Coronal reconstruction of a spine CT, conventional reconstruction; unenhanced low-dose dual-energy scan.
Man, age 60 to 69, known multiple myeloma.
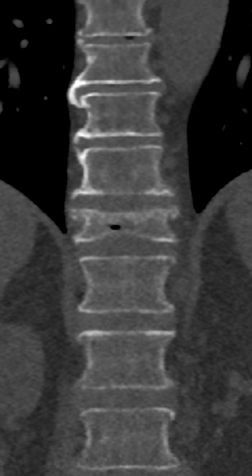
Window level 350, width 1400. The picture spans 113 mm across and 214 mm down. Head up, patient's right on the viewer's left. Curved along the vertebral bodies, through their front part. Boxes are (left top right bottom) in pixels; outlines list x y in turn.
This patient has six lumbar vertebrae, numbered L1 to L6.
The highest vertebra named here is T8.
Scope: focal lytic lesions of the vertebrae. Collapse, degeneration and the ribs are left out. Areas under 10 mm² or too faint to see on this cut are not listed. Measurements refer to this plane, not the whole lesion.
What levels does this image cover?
The image shows T8 to L3.
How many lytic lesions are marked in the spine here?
Four osteolytic lesions.
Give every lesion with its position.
Osteolytic lesion, partly visible, at (111 0 126 9).
Osteolytic lesion, 0.6 x 0.4 cm, at (110 156 122 165).
Osteolytic lesion, 0.8 x 0.5 cm, at (92 425 102 443).
Osteolytic lesion, 0.4 x 0.4 cm, at (113 453 122 462).